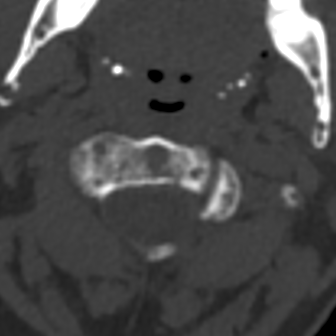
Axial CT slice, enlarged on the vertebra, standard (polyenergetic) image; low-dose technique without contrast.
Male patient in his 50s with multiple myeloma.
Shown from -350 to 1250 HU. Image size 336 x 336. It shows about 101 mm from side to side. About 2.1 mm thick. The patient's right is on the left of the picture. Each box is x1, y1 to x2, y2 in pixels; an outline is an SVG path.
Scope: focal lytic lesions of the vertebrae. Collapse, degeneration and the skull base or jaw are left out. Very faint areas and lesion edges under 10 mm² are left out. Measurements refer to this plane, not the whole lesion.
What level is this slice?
The slice cuts parts of C1 and C2.
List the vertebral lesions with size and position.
Focal lytic lesion, 0.8 x 0.6 cm, at x1=146 y1=145 x2=166 y2=172.